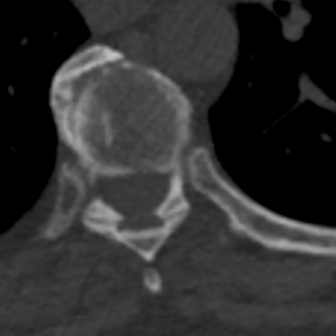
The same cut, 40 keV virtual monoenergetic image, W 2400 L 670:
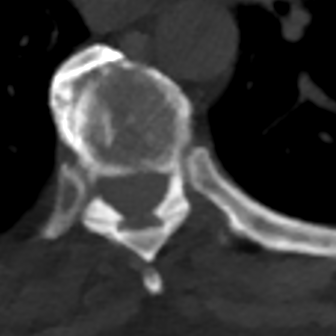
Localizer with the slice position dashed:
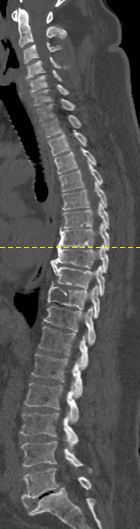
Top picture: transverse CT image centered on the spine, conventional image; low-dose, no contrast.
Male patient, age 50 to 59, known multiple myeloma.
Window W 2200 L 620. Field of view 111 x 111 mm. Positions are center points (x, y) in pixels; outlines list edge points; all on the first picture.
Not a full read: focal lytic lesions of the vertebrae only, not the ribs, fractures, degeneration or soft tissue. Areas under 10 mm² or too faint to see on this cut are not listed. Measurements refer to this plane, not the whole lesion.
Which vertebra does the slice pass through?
The slice cuts parts of T6, T7 and T8.
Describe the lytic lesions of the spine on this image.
No lytic lesion is recorded on this cut.